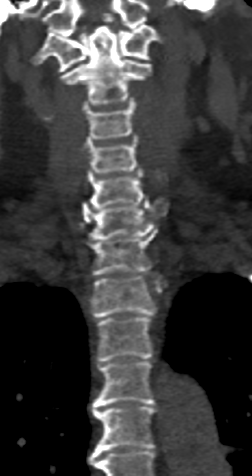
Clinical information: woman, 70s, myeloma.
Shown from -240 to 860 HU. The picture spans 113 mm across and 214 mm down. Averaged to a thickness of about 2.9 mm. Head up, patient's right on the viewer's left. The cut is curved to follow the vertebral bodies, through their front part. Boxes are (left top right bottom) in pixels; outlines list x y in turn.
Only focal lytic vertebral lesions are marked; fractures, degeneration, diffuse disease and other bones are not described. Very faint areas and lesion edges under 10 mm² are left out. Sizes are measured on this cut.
Coronal reconstruction of a spine CT, conventional image; low-dose, no contrast.
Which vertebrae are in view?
Vertebrae in view: C1 to T5.
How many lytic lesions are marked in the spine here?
Six osteolytic lesions.
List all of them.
0.7 x 0.6 cm osteolytic lesion, at (106 87 118 99).
0.8 x 0.4 cm osteolytic lesion, at (108 189 125 198).
0.6 x 0.3 cm osteolytic lesion, at (110 221 120 228).
1.0 x 0.5 cm osteolytic lesion, at (123 382 143 393).
0.6 x 0.4 cm osteolytic lesion, at (132 416 144 424).
Partly shown osteolytic lesion, at (114 468 122 475).